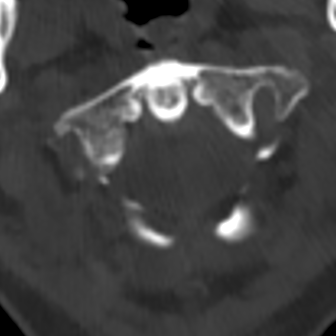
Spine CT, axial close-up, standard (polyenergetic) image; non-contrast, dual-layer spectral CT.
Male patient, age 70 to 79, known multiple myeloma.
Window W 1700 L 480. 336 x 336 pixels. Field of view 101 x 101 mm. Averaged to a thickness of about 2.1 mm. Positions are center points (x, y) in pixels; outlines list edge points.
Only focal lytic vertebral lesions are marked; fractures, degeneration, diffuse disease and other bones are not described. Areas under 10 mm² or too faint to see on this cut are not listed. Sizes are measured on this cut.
The slice cuts parts of C1 and C2.
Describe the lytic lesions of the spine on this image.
No focal lytic lesion is marked on this image.